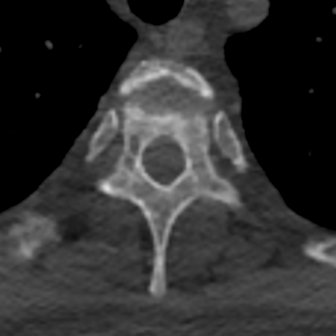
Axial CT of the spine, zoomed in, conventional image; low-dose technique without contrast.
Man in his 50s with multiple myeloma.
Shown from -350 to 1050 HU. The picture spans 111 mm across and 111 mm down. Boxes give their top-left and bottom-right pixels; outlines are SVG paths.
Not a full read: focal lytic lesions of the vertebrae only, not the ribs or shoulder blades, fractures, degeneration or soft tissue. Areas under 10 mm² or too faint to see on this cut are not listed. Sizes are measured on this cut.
Region: thoracic spine.
Recorded lesions:
| Label | Size on this cut | Position |
|---|---|---|
| focal lytic lesion | 0.6 x 0.3 cm | x1=130 y1=135 x2=138 y2=151 |